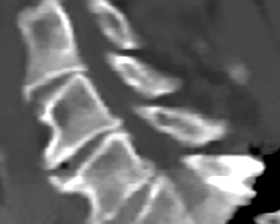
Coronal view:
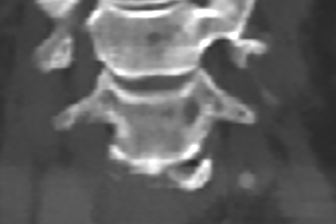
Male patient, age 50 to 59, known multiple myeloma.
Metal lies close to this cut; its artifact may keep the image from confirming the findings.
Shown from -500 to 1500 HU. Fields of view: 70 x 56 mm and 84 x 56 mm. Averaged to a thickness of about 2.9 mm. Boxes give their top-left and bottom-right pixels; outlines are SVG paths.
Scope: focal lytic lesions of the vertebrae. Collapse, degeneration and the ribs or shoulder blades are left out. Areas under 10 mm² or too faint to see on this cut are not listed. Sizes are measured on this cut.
Sagittal and coronal CT close-ups of one vertebra, virtual monoenergetic reconstruction at 40 keV; non-contrast, dual-layer spectral CT.
Region: cervical spine.
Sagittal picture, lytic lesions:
- Focal lytic lesion, 0.6 x 0.4 cm, at x1=53 y1=103 x2=68 y2=126.
- Focal lytic lesion, 0.6 x 0.3 cm, at x1=93 y1=153 x2=115 y2=168.
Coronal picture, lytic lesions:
- Focal lytic lesion, 0.6 x 0.4 cm, at x1=181 y1=100 x2=198 y2=122.
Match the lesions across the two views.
Sagittal x1=53 y1=103 x2=68 y2=126 matches coronal x1=181 y1=100 x2=198 y2=122; AP 4 mm, transverse 4 mm, craniocaudal 6 mm.